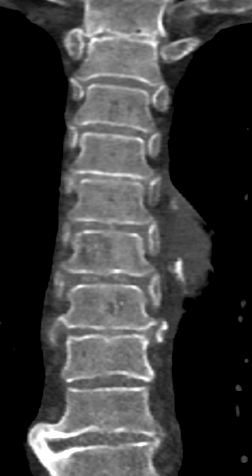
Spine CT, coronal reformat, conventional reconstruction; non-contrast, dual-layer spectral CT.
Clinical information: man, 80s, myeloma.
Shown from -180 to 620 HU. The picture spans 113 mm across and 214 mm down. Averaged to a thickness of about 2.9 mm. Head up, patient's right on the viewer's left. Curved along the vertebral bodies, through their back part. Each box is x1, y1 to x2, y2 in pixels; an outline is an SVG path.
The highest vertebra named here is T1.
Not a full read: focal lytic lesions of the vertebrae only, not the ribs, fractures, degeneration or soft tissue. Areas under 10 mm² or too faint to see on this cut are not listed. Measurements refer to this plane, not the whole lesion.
The image shows T1 to T10.
Lesions:
Focal osteolytic lesion, 7 x 4 mm, at x1=78 y1=248 x2=87 y2=263.
In all, one focal osteolytic lesion on this image.